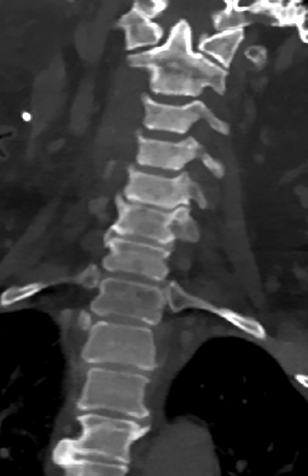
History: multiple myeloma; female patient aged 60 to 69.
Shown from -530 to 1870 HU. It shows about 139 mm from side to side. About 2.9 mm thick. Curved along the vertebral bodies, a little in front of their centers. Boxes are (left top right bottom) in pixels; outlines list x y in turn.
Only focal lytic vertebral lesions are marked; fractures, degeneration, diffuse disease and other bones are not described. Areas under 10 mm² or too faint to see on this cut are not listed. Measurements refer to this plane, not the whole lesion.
Spine CT, coronal reformat, virtual monoenergetic reconstruction at 40 keV; unenhanced low-dose dual-energy scan.
The image shows C1 to T5.
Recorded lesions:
Focal lytic lesion, 7 mm, at (191 68 202 79). 10 mm focal lytic lesion, at (136 292 157 306).
Summary: two focal lytic lesions. Largest: 10 mm.